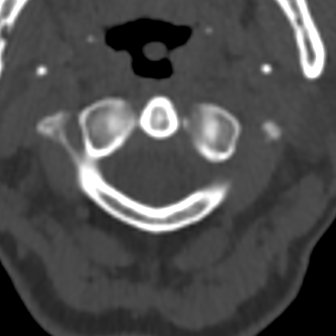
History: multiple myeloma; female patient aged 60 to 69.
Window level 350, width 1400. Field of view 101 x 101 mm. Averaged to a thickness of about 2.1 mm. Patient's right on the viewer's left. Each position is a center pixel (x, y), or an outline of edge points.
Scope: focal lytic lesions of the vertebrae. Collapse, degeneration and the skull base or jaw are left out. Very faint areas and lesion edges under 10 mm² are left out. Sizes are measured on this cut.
Transverse CT image centered on the spine, conventional reconstruction; unenhanced low-dose dual-energy scan.
The slice cuts parts of C1 and C2.
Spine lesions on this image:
No lytic lesion is recorded on this cut.